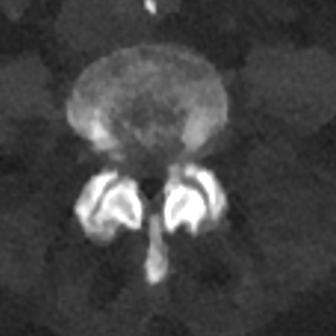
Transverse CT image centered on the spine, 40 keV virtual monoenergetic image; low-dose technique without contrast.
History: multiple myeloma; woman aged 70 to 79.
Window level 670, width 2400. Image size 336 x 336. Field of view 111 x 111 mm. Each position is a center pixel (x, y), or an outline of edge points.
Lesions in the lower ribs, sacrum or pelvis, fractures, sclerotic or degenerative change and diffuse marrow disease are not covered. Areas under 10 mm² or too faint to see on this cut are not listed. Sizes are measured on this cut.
Lumbar spine.
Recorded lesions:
No focal lytic lesion is marked on this image.